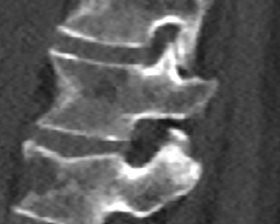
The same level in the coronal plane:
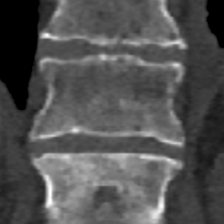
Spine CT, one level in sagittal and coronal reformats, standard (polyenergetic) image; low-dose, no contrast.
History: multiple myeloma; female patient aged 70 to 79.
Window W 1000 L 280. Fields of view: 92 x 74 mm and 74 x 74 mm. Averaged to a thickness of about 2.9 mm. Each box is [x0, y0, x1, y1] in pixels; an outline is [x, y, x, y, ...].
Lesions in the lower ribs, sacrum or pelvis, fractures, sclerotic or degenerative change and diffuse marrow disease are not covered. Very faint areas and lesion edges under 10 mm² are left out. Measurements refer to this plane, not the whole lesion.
The pictures show the thoracic and lumbar spine.
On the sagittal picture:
Focal lytic lesion, partly visible, at [143, 0, 164, 14].
Focal lytic lesion, 8 by 6 mm, at [92, 80, 115, 102].
Focal lytic lesion, 14 by 10 mm, outline [35, 157, 49, 159, 56, 169, 56, 180, 61, 182, 66, 179, 68, 181, 65, 186, 56, 188, 51, 184, 43, 192, 37, 192, 36, 188, 40, 183, 39, 174, 30, 163].
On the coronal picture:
Focal lytic lesion, 12 by 6 mm, at [132, 80, 166, 98].
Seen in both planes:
Sagittal [92, 80, 115, 102] matches coronal [132, 80, 166, 98]; AP 8 mm, transverse 11 mm, craniocaudal 7 mm.